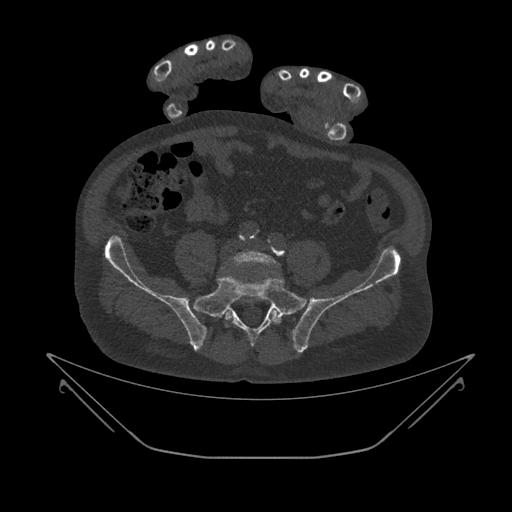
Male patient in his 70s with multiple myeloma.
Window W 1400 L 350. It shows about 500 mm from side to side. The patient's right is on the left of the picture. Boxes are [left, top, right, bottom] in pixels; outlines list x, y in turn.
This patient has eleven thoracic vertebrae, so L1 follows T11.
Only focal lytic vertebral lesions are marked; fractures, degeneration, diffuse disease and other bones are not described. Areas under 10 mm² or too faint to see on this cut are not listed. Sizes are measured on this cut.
Axial CT slice of the trunk, standard (polyenergetic) image; low-dose, no contrast.
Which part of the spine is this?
Lumbar spine.
This is L5.
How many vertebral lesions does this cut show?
No lytic lesion is recorded on this cut.